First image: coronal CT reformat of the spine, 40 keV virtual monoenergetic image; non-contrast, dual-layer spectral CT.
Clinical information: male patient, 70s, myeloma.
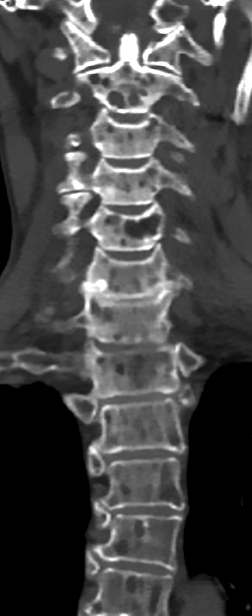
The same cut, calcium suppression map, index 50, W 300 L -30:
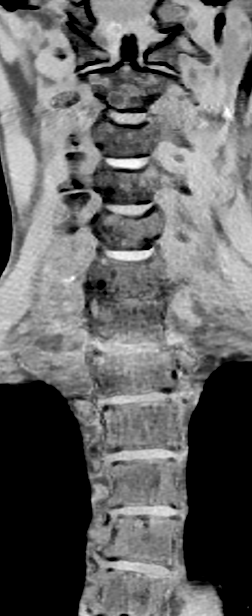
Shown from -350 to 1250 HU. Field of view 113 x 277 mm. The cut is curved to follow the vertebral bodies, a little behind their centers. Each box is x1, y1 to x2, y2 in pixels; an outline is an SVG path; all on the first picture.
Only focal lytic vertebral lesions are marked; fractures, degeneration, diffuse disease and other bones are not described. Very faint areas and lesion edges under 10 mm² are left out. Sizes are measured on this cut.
Vertebrae in view: C1 to T5.
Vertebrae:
C1: x1=56 y1=20 x2=212 y2=73; C2: x1=50 y1=34 x2=197 y2=113; C3: x1=65 y1=108 x2=193 y2=158; C4: x1=58 y1=152 x2=190 y2=205; C5: x1=57 y1=193 x2=188 y2=250; C6: x1=54 y1=244 x2=192 y2=298; C7: x1=37 y1=285 x2=173 y2=343; T1: x1=89 y1=346 x2=179 y2=398; T2: x1=97 y1=399 x2=184 y2=453; T3: x1=105 y1=458 x2=184 y2=508; T4: x1=98 y1=515 x2=181 y2=568; T5: x1=87 y1=568 x2=173 y2=615
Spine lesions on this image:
9 by 6 mm lytic lesion, seen as 4 separate areas, of which the first was measured, x1=109 y1=91 x2=125 y2=107, x1=128 y1=89 x2=146 y2=104, x1=89 y1=74 x2=108 y2=86 and x1=141 y1=80 x2=150 y2=86. Lytic lesion, 7 by 4 mm, at x1=146 y1=118 x2=157 y2=131. Lytic lesion, 6 by 4 mm, at x1=145 y1=167 x2=157 y2=175. Lytic lesion, 4 by 3 mm, at x1=105 y1=217 x2=112 y2=224. 17 by 10 mm lytic lesion, at x1=124 y1=215 x2=160 y2=238. 13 by 6 mm lytic lesion, at x1=91 y1=300 x2=112 y2=320. 9 by 4 mm lytic lesion, seen as 2 separate areas, of which the first was measured, x1=132 y1=356 x2=144 y2=374 and x1=115 y1=364 x2=125 y2=374. Lytic lesion, 7 by 3 mm, at x1=135 y1=421 x2=143 y2=434. Lytic lesion, 7 by 5 mm, at x1=168 y1=431 x2=179 y2=444. Lytic lesion, 5 by 3 mm, at x1=120 y1=486 x2=129 y2=494. Lytic lesion, 20 by 9 mm, at x1=159 y1=464 x2=180 y2=505. Lytic lesion, 8 by 7 mm, seen as 2 separate areas, of which the first was measured, x1=113 y1=539 x2=128 y2=554 and x1=135 y1=521 x2=143 y2=536. Lytic lesion, 5 by 4 mm, at x1=93 y1=603 x2=101 y2=612. Lytic lesion, partly visible, seen as 2 separate areas, x1=148 y1=584 x2=162 y2=615 and x1=126 y1=577 x2=142 y2=593.
Total: 14 lytic lesions.